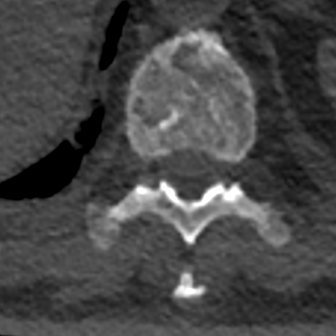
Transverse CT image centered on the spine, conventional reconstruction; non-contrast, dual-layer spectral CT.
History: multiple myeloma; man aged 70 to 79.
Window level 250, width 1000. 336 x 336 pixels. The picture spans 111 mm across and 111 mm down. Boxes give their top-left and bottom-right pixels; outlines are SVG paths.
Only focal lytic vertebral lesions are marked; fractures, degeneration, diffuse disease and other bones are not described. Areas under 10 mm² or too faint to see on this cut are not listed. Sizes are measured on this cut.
Thoracic spine.
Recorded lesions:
Focal osteolytic lesion, 1.0 x 0.5 cm, at x1=133 y1=99 x2=158 y2=125.
In all, one focal osteolytic lesion on this image.